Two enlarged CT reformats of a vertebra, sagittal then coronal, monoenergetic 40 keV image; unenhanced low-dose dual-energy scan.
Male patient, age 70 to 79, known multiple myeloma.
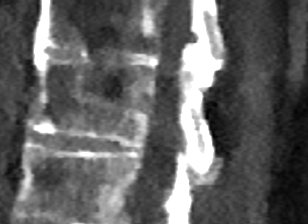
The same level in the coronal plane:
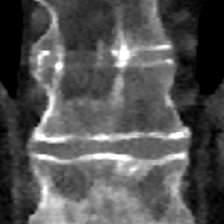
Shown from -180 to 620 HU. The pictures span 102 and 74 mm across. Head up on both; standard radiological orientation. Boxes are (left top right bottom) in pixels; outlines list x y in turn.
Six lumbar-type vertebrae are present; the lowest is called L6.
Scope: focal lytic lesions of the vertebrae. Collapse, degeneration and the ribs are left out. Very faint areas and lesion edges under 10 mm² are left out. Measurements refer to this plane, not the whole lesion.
Region: thoracic spine.
The pictures are centered on T11. Also in view: T10 and T12.
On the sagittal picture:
- Partly shown osteolytic lesion, outline (52 0 122 0 127 14 116 12 110 15 110 21 119 34 118 42 115 45 92 46 74 26 69 27 67 40 56 37 53 34 55 24 52 18 55 13).
- 19 x 10 mm osteolytic lesion, in 2 parts (size of the first), (43 65 74 122) and (86 54 124 99).
- 13 x 9 mm osteolytic lesion, at (31 157 65 184).
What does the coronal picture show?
Partly shown osteolytic lesion, outline (45 0 106 0 113 7 111 14 114 18 109 42 98 39 91 48 80 46 67 49 64 35 58 26 58 13).
Partly shown osteolytic lesion, at (121 0 147 33).
20 x 14 mm osteolytic lesion, at (60 56 117 99).
7 x 2 mm osteolytic lesion, at (126 102 148 109).